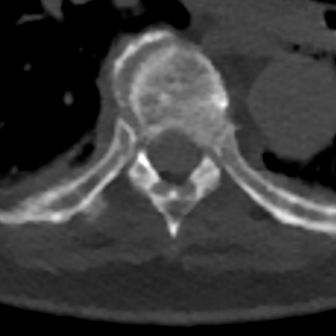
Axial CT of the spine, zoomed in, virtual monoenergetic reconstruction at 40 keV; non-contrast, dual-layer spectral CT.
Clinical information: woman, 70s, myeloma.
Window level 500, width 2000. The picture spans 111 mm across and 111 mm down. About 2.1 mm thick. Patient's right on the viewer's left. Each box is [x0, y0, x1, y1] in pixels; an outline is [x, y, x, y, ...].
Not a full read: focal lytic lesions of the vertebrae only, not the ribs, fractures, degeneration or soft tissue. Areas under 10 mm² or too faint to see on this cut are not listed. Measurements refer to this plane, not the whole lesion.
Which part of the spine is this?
The slice lies in the thoracic spine.
Vertebra: [118, 33, 228, 234].
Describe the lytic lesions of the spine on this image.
No lytic lesion was outlined on this cut.